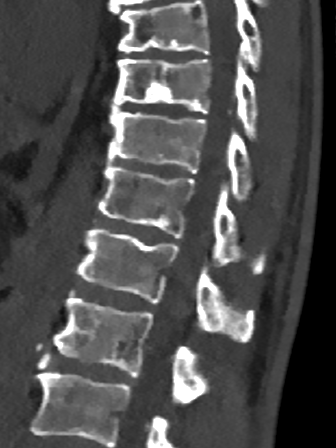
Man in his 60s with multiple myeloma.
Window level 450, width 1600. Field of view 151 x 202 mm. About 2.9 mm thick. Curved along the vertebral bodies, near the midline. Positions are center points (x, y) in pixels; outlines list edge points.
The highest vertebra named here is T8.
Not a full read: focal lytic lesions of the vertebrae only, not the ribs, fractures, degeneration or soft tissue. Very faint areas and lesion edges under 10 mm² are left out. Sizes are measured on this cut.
Spine CT, sagittal reformat, virtual monoenergetic reconstruction at 40 keV; low-dose technique without contrast.
Vertebrae in view: T8 to L2.
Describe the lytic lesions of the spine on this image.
[{"label": "osteolytic lesion", "size": "1.2 x 0.8 cm", "location": "center (145, 29)"},
{"label": "osteolytic lesion", "size": "0.6 x 0.4 cm", "location": "center (195, 12)"},
{"label": "osteolytic lesion", "size": "0.8 x 0.6 cm", "location": "center (79, 340)"},
{"label": "osteolytic lesion", "size": "0.5 x 0.3 cm", "location": "center (122, 346)"}]